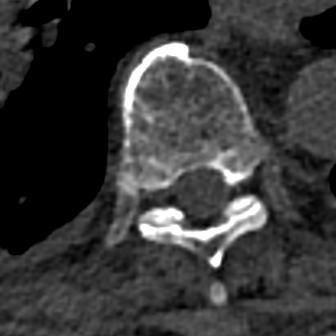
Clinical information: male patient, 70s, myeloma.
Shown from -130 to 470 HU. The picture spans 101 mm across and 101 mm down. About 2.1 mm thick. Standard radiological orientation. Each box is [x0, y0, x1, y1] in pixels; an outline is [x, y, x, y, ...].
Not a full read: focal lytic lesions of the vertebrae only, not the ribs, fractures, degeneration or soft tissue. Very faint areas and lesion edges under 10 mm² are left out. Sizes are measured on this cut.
Spine CT, axial close-up, standard (polyenergetic) image; low-dose technique without contrast.
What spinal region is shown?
Region: thoracic spine.
The vertebra's cross-section is at [123, 45, 265, 266].
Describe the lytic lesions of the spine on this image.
- Focal osteolytic lesion, 23 mm, seen as 2 separate areas, of which the first was measured, outline [172, 63, 180, 66, 181, 73, 188, 80, 195, 76, 205, 78, 212, 82, 210, 88, 213, 91, 228, 88, 233, 101, 232, 108, 222, 109, 216, 103, 212, 109, 197, 116, 195, 112, 207, 102, 206, 97, 189, 97, 185, 101, 183, 97, 178, 96, 172, 103, 169, 102, 169, 83, 166, 76, 175, 71, 170, 67] and [141, 88, 165, 109]; attenuation near 20 HU.